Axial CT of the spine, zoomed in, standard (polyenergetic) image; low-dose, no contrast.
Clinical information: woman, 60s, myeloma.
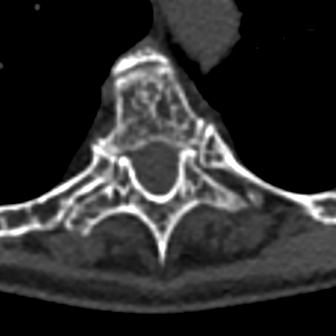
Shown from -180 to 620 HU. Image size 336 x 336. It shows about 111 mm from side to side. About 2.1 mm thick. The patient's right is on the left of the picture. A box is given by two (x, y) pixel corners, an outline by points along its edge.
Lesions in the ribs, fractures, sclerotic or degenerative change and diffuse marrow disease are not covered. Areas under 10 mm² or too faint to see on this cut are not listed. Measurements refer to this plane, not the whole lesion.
Thoracic spine.
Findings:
Focal osteolytic lesion, 9 x 4 mm, seen as 5 separate areas, of which the first was measured, (123, 86)-(134, 111), (156, 98)-(169, 117), (139, 119)-(157, 134), (170, 91)-(181, 105) and (147, 84)-(155, 98).